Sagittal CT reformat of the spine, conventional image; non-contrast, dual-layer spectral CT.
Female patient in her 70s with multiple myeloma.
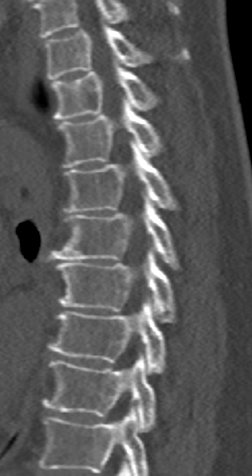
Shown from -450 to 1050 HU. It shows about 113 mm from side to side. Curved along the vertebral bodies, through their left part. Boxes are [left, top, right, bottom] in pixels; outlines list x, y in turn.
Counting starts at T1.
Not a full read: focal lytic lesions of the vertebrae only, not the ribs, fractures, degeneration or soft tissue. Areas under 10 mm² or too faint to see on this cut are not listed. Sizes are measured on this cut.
The image shows T1 to T10.
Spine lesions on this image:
- Focal osteolytic lesion, 6 mm, at [118, 42, 128, 52].
- Focal osteolytic lesion, 7 mm, at [86, 94, 95, 108].